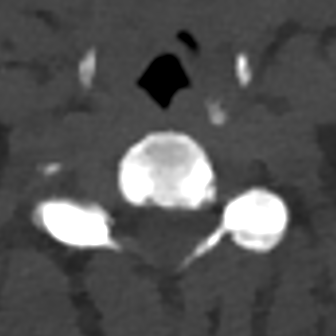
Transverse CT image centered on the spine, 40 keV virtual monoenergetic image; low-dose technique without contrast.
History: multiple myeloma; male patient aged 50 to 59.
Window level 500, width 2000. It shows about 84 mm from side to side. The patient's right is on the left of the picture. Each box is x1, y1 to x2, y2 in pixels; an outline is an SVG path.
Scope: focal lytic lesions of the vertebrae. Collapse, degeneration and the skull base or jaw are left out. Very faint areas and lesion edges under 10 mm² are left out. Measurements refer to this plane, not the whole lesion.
Region: cervical spine.
Findings:
No lytic lesion was outlined on this cut.